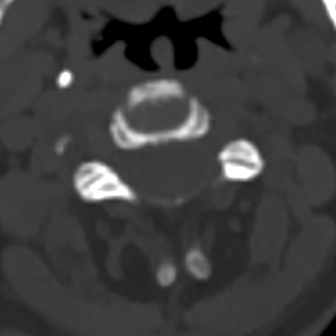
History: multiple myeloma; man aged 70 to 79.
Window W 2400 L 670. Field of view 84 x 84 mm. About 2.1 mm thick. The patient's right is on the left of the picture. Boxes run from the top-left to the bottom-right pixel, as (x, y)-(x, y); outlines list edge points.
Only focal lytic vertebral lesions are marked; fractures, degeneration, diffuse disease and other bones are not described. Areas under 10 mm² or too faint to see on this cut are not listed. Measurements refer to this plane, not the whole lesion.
Axial CT of the spine, zoomed in, monoenergetic 40 keV image; non-contrast, dual-layer spectral CT.
Levels in the slice: C2 and C3.
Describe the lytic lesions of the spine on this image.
No lytic lesion was outlined on this cut.